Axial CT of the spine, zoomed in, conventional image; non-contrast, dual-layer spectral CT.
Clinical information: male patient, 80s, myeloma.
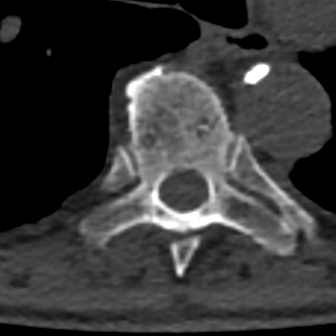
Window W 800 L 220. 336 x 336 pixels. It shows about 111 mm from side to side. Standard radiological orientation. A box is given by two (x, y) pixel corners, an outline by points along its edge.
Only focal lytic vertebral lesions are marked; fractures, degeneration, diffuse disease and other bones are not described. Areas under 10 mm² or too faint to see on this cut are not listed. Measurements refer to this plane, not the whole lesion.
Thoracic spine.
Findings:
[{"label": "focal osteolytic lesion", "size": "11 x 7 mm", "location": "(141, 117)-(163, 148)"}]